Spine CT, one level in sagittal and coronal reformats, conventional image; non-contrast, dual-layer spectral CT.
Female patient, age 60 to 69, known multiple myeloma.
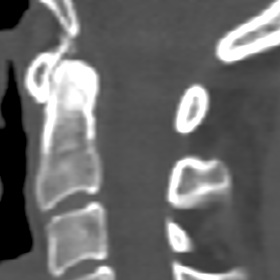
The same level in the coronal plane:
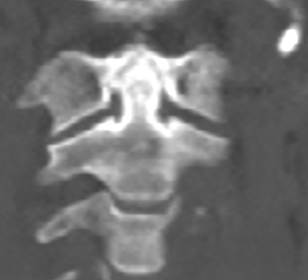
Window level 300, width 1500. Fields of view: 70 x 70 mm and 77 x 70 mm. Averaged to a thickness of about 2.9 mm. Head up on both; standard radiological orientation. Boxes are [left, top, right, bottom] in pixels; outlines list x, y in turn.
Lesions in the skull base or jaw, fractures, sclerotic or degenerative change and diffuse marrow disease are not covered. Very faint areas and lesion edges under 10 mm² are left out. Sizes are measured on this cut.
Region: cervical spine.
Centered on C2. Neighbors in view: C1, C3 and C4.
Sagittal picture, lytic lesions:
No focal lytic lesion is marked on this image.
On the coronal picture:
No lytic lesion was outlined on this cut.